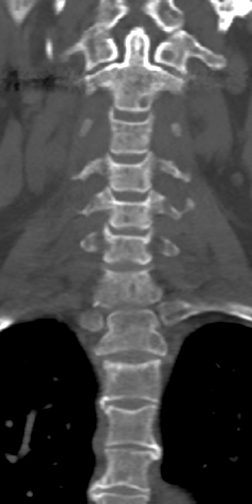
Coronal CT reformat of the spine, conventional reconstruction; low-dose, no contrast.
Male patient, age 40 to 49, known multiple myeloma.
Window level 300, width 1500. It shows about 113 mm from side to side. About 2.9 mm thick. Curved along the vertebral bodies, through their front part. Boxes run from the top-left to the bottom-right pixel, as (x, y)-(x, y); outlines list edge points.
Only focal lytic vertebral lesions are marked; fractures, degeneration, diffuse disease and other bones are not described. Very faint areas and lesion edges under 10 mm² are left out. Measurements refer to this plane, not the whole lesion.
The image shows C1 to T5.
Recorded lesions:
| Finding | Size | Location |
|---|---|---|
| focal lytic lesion | 8 by 5 mm | (135, 75)-(153, 87) |
| focal lytic lesion | 6 by 4 mm | (150, 336)-(159, 346) |
| focal lytic lesion | 5 by 3 mm | (142, 370)-(149, 379) |
| focal lytic lesion | 4 by 3 mm | (118, 472)-(125, 479) |